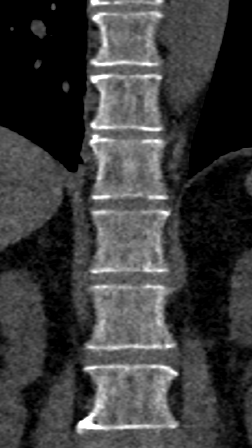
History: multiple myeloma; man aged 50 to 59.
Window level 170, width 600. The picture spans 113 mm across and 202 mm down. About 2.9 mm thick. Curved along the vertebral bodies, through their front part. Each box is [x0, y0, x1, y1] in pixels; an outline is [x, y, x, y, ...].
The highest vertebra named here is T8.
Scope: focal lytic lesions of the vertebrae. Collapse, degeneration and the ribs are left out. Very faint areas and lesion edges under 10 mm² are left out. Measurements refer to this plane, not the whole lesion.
Coronal CT reformat of the spine, standard (polyenergetic) image; non-contrast, dual-layer spectral CT.
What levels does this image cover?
The image shows T8 to L2.
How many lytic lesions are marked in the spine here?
Four osteolytic lesions.
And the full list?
- Osteolytic lesion, 7 x 5 mm, at [130, 22, 141, 34].
- Osteolytic lesion, 5 x 4 mm, at [114, 81, 124, 90].
- Osteolytic lesion, 7 x 4 mm, at [136, 95, 144, 110].
- Osteolytic lesion, 14 x 9 mm, seen as 2 separate areas, of which the first was measured, outline [113, 154, 117, 155, 122, 163, 122, 170, 120, 172, 122, 182, 117, 182, 115, 180, 104, 181, 103, 179, 103, 172, 106, 169, 105, 164, 112, 160] and [136, 156, 147, 178]; about 80 HU inside.